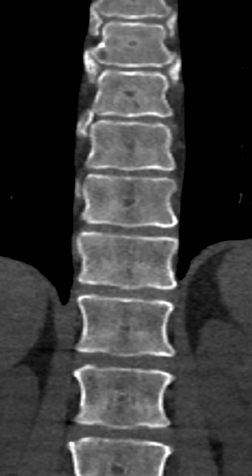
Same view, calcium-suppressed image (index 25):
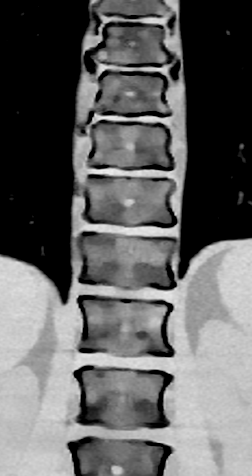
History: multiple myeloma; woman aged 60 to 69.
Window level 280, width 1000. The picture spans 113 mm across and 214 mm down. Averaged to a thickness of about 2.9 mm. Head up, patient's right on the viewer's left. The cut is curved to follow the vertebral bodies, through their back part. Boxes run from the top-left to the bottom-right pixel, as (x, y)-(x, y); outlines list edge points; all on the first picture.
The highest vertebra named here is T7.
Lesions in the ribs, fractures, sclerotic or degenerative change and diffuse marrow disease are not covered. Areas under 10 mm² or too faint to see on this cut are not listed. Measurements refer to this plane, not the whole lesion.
Top picture: coronal reconstruction of a spine CT, conventional reconstruction; unenhanced low-dose dual-energy scan.
Levels shown: T7 to L3.
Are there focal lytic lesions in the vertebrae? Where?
- 5 x 4 mm lytic lesion, at (98, 52)-(106, 60).
- 6 x 5 mm lytic lesion, at (146, 315)-(158, 328).